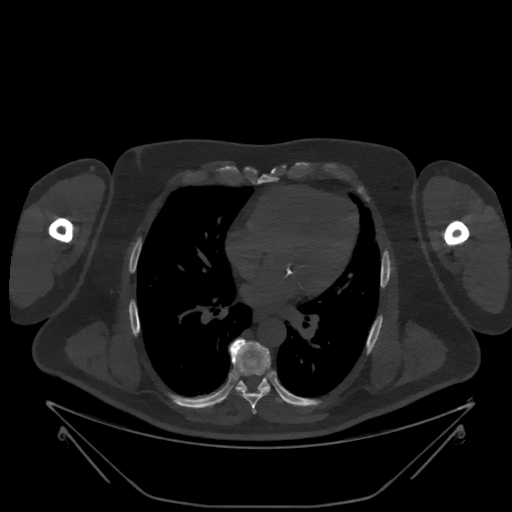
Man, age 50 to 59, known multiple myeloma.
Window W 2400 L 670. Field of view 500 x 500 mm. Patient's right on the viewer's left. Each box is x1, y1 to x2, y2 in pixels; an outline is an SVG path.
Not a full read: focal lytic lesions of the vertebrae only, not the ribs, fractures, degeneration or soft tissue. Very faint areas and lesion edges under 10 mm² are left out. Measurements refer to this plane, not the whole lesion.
Transverse CT image of the body, virtual monoenergetic reconstruction at 40 keV; low-dose technique without contrast.
Region: thoracic spine.
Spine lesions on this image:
No lytic lesion is recorded on this cut.